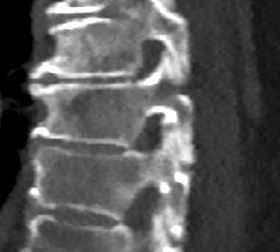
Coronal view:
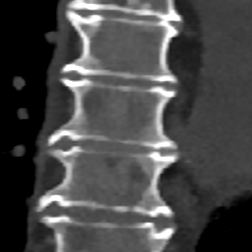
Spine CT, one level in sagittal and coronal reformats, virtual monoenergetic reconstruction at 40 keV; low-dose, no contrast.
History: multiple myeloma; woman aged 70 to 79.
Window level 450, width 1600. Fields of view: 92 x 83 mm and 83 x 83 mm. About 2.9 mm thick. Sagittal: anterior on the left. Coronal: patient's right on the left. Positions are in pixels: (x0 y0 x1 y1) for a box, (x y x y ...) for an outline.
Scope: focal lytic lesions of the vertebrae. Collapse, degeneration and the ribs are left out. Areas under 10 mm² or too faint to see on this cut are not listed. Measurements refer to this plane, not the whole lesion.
Thoracic spine.
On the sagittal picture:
[{"label": "focal lytic lesion", "size": "9 mm", "location": "outline (82 93 89 95 89 109 83 118 67 110 74 99)"},
{"label": "focal lytic lesion", "size": "16 mm", "location": "outline (49 233 66 233 72 236 90 235 88 240 93 248 52 247 49 245)"}]
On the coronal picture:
[{"label": "focal lytic lesion", "size": "8 mm", "location": "outline (91 90 98 90 103 102 103 108 94 114 87 112 84 108 84 98)"},
{"label": "focal lytic lesion", "size": "7 mm", "location": "(130 163 143 180)"},
{"label": "focal lytic lesion", "size": "9 mm", "location": "outline (72 230 88 230 94 233 96 239 88 246 72 249 69 246 69 240 73 235)"}]
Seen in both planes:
Sagittal (67 93 89 118) matches coronal (84 90 103 114); AP 7 mm, transverse 6 mm, craniocaudal 8 mm.
The lesion at (48 233 93 248) (sagittal) is the one at (69 230 96 249) (coronal): 15 mm front to back, 9 mm side to side, 6 mm tall.